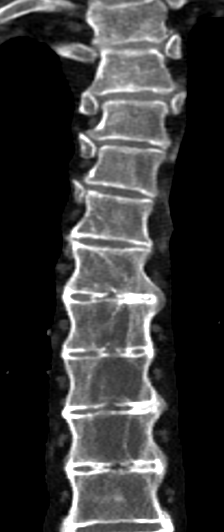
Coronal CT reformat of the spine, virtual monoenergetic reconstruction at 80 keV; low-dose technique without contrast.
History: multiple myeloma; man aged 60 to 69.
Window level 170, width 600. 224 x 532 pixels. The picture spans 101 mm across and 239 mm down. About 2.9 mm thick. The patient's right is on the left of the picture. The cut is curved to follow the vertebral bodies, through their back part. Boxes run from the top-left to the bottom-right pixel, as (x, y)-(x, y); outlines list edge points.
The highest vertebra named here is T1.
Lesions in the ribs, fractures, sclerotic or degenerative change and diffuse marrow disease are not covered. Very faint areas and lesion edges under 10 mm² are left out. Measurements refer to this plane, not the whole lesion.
Vertebrae in view: T1 to T10.
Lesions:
| Finding | Size | Location |
|---|---|---|
| lytic lesion | 12 x 6 mm | (136, 157)-(148, 183) |
| lytic lesion | 27 x 20 mm | seen as 2 separate areas, of which the first was measured, outline (105, 358) (108, 360) (124, 358) (141, 369) (136, 399) (125, 395) (99, 395) (96, 401) (90, 399) (90, 386) (96, 374) (93, 371) (94, 367) (98, 365) (98, 361) and (96, 303)-(129, 346) |
| lytic lesion | 26 x 20 mm | outline (113, 415) (125, 415) (127, 426) (132, 419) (135, 419) (143, 427) (143, 431) (139, 434) (139, 453) (136, 458) (132, 457) (127, 450) (129, 440) (127, 432) (122, 433) (125, 458) (106, 459) (103, 456) (100, 459) (96, 454) (94, 419) |